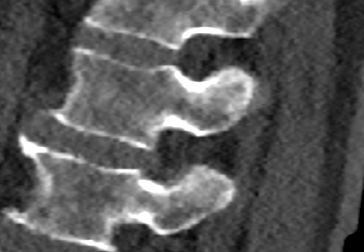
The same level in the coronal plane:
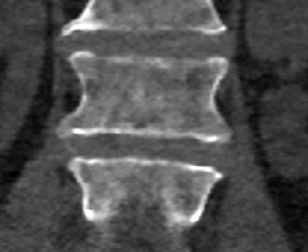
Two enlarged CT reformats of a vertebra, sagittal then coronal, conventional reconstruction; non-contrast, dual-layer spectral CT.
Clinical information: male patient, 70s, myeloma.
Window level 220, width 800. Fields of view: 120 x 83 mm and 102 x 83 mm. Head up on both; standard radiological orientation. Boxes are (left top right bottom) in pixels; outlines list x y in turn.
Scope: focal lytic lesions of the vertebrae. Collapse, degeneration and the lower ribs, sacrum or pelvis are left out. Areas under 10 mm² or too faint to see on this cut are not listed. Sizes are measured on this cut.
Thoracic and lumbar spine.
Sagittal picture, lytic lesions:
7 x 5 mm osteolytic lesion, at (119 72 134 91).
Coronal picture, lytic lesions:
8 x 6 mm osteolytic lesion, outline (195 69 207 74 209 85 194 88 185 81).
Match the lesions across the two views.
Sagittal (119 72 134 91) matches coronal (185 69 210 88); AP 5 mm, transverse 8 mm, craniocaudal 6 mm.